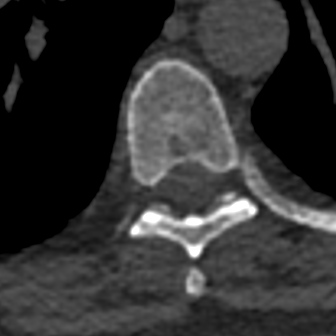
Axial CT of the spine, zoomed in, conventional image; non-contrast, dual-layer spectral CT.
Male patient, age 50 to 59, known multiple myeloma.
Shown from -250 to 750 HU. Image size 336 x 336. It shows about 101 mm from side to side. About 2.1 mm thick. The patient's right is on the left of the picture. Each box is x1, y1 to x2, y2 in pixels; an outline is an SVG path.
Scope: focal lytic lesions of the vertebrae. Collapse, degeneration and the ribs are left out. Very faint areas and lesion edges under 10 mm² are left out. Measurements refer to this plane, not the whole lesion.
The slice lies in the thoracic spine.
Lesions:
Focal osteolytic lesion, 0.7 x 0.5 cm, at x1=170 y1=137 x2=185 y2=155.
In all, one focal osteolytic lesion on this image.